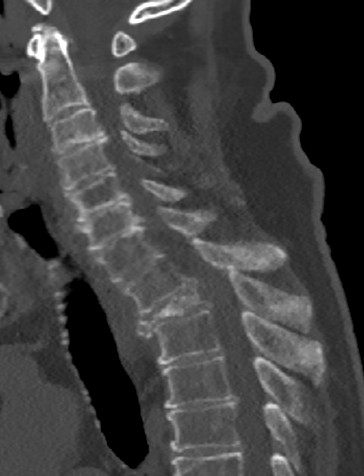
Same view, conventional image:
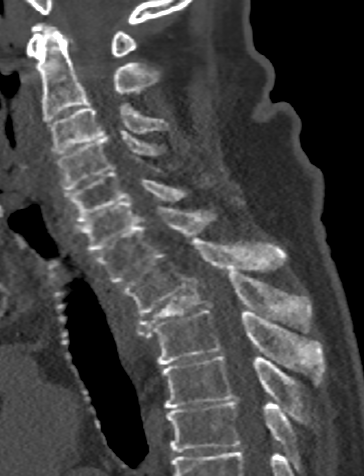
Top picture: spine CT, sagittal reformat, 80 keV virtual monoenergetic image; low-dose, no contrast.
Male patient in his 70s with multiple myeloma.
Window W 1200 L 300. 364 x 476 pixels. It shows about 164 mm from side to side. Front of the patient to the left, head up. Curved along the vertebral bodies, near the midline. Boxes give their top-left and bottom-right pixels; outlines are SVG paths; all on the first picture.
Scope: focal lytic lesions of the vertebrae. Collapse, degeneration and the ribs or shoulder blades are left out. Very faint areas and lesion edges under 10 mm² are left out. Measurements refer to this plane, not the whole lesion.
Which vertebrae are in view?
Vertebrae in view: C1 to T6.
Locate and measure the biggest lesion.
17 x 9 mm focal osteolytic lesion, outline M107 177H111V186L109 188L113 194L111 197L107 200H99L94 205H88L84 200L86 192L97 186L104 185Z.